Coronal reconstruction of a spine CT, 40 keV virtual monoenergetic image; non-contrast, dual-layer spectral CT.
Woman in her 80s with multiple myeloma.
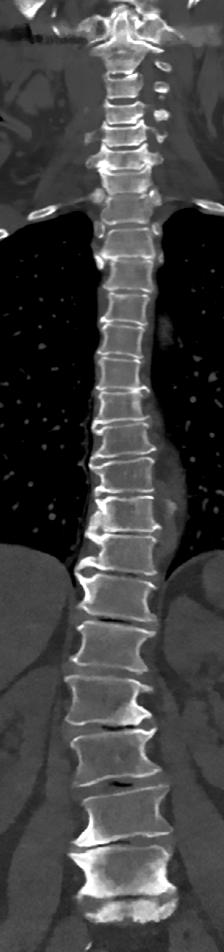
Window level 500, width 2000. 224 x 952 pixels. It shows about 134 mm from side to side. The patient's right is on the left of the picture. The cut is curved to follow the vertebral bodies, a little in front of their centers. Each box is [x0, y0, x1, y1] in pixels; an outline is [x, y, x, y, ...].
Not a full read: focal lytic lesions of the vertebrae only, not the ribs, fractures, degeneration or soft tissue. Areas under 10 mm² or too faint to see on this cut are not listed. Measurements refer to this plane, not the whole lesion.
Vertebrae in view: C1 to L5.
Recorded lesions:
4 x 3 mm focal lytic lesion, at [122, 155, 126, 161]. Focal lytic lesion, 8 x 5 mm, at [111, 304, 118, 316]. Focal lytic lesion, 6 x 3 mm, at [119, 753, 129, 758].
In all, three focal lytic lesions on this image.